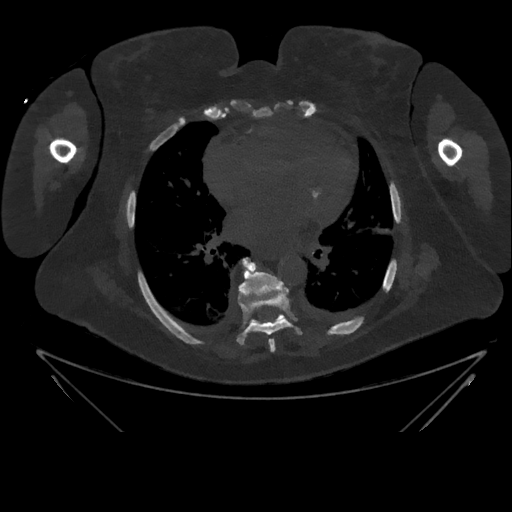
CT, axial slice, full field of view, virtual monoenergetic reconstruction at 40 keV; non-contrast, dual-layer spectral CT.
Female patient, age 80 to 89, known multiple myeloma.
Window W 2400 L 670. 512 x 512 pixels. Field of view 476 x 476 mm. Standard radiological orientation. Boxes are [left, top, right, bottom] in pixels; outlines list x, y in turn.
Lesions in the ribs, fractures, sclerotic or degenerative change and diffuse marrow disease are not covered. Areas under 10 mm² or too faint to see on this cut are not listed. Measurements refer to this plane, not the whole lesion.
The slice lies in the thoracic spine.
Levels in the slice: T7, T8 and T9.
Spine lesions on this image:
No lytic lesion is recorded on this cut.